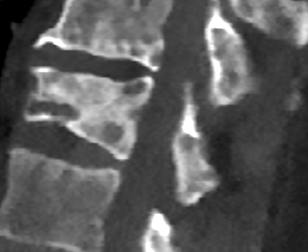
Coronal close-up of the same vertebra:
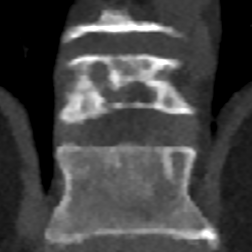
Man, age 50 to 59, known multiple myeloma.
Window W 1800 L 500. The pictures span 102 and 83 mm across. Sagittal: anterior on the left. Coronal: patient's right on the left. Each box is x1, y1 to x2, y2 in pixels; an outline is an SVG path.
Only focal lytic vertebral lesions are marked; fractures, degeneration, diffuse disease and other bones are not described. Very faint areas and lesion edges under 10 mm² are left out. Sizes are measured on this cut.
Two enlarged CT reformats of a vertebra, sagittal then coronal, monoenergetic 40 keV image; non-contrast, dual-layer spectral CT.
Region: thoracic and lumbar spine.
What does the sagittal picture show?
- Lytic lesion, 5 mm, at x1=152 y1=54 x2=165 y2=62.
- Lytic lesion, 16 mm, at x1=29 y1=101 x2=76 y2=118.
- Lytic lesion, 7 mm, at x1=104 y1=123 x2=121 y2=143.
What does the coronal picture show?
- Lytic lesion, 24 mm, outline M93 63H103L106 66V84L110 88L117 90L138 81L149 89L153 98L149 102L135 100L114 102L106 106L101 89L90 80L87 74Z.
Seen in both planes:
The lesion at x1=29 y1=101 x2=76 y2=118 (sagittal) is the one at x1=87 y1=63 x2=153 y2=107 (coronal): 16 mm front to back, 22 mm side to side, 15 mm tall.